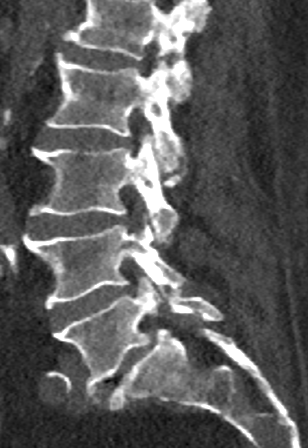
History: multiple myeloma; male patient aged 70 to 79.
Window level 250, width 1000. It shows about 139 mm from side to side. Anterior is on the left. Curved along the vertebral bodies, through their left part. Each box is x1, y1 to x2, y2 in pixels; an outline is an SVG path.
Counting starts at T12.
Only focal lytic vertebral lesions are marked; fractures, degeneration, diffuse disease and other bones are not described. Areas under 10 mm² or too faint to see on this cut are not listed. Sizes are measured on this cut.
Sagittal CT reformat of the spine, standard (polyenergetic) image; unenhanced low-dose dual-energy scan.
Levels shown: T12 to L5.
Recorded lesions:
0.8 x 0.5 cm osteolytic lesion, at x1=67 y1=257 x2=79 y2=270.
Total: one osteolytic lesion.